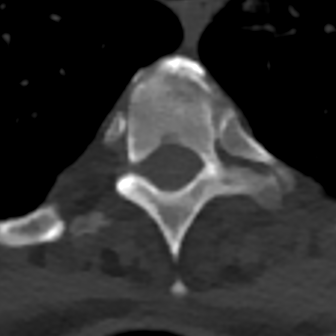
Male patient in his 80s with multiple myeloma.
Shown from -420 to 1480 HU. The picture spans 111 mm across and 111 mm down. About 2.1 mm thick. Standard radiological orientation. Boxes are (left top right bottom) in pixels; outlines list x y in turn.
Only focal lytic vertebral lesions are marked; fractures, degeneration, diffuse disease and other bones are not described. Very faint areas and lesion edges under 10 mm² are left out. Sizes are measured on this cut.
Axial CT of the spine, zoomed in, monoenergetic 40 keV image; low-dose technique without contrast.
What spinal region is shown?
Thoracic spine.
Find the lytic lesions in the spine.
No lytic lesion was outlined on this cut.